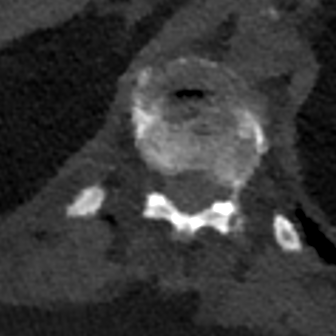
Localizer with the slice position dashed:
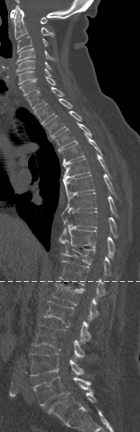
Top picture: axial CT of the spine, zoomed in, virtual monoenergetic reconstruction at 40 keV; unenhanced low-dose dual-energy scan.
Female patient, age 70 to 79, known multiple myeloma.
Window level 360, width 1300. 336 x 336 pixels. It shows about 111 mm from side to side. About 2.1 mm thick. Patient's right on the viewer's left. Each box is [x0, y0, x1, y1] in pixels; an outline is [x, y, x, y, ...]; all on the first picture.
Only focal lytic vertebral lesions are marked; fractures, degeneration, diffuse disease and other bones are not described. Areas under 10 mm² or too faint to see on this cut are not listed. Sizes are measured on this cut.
This is T12.
The vertebra's cross-section is at [135, 110, 264, 231].
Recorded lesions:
No focal lytic lesion is marked on this image.